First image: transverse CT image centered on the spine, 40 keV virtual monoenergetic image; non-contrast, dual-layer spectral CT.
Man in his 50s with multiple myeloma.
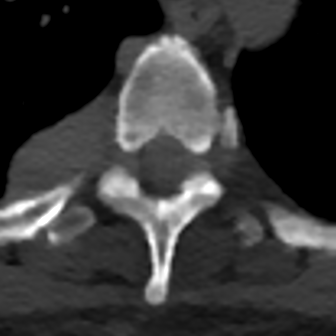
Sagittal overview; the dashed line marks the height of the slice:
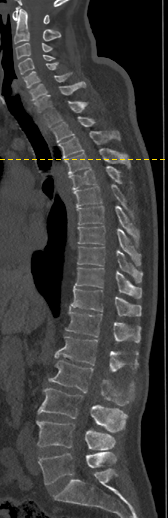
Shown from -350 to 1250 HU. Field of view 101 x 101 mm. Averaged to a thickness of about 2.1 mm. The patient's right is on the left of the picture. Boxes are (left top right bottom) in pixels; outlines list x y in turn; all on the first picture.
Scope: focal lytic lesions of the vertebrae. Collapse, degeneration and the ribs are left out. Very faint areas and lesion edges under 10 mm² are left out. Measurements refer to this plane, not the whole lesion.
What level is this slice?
Levels in the slice: T4 and T5.
Vertebra: (100 44 219 304).
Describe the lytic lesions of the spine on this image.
No lytic lesion was outlined on this cut.